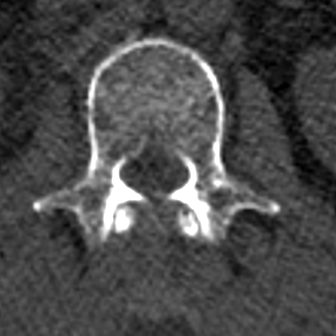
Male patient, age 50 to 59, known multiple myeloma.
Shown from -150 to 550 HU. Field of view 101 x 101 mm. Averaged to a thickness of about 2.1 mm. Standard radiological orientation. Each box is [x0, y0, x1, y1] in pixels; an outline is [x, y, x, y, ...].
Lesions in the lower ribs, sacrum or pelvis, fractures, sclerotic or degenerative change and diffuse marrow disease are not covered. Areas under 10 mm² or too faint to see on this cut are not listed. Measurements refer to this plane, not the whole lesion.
Axial CT slice, enlarged on the vertebra, standard (polyenergetic) image; unenhanced low-dose dual-energy scan.
Lumbar spine.
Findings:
9 by 5 mm focal lytic lesion, at [95, 104, 115, 129].
Summary: one focal lytic lesion.